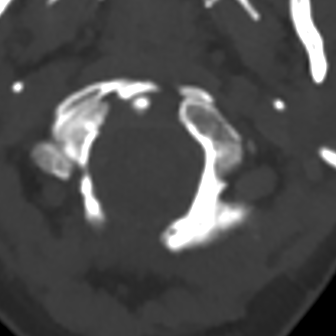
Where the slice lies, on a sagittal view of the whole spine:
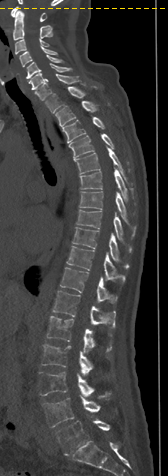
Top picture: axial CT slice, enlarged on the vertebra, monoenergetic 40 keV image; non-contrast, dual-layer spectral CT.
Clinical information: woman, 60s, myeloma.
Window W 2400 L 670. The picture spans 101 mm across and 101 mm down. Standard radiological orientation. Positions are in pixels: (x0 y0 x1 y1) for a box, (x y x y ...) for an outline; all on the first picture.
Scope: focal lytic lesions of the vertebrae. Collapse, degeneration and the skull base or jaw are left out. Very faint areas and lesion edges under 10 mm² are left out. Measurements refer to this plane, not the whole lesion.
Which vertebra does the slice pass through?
The slice passes through C1.
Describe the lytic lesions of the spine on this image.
No focal lytic lesion is marked on this image.